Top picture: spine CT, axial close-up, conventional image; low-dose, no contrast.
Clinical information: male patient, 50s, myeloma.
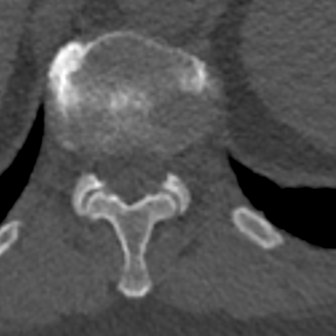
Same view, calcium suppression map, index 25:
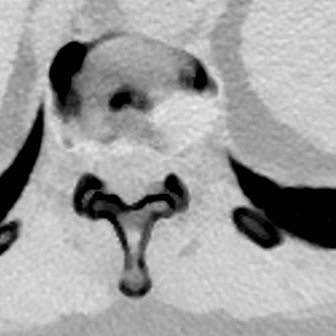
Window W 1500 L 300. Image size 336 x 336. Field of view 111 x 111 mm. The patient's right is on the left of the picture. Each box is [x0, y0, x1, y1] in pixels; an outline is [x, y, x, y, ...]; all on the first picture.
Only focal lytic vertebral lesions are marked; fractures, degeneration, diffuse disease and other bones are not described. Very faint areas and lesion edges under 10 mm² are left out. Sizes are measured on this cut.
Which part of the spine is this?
Region: thoracic and lumbar spine.
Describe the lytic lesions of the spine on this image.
No lytic lesion is recorded on this cut.